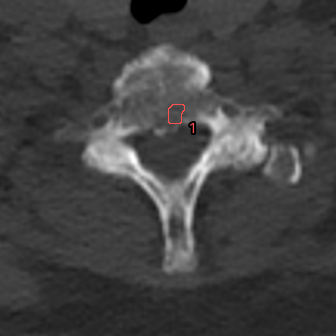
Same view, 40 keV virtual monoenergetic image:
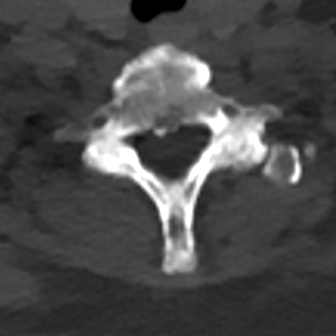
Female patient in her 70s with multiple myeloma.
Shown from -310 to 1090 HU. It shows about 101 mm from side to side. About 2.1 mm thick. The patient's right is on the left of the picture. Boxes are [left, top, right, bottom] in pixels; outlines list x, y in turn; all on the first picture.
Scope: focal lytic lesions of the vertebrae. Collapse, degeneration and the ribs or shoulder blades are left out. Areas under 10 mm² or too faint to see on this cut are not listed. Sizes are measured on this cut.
First image: axial CT of the spine, zoomed in, monoenergetic 80 keV image; non-contrast, dual-layer spectral CT.
Cervical and thoracic spine.
Vertebra: [54, 71, 281, 271].
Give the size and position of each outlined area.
1. Focal lytic lesion, 6 x 4 mm, at [169, 105, 183, 122].